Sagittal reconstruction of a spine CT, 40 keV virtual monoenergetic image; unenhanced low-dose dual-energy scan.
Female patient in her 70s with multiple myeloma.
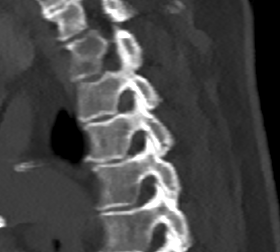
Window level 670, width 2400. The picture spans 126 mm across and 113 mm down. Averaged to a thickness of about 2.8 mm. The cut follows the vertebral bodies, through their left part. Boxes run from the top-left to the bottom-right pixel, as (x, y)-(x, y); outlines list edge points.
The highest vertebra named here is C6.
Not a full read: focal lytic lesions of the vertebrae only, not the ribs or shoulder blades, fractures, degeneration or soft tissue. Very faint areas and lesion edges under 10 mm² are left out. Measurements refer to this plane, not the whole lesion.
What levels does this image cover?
Vertebrae in view: C6 to T6.
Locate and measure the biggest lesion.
- 7 x 3 mm focal osteolytic lesion, at (98, 132)-(104, 145).